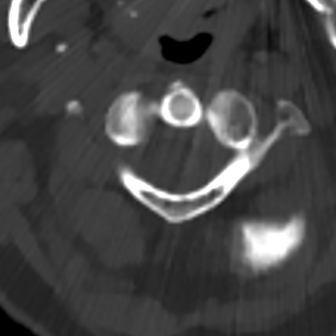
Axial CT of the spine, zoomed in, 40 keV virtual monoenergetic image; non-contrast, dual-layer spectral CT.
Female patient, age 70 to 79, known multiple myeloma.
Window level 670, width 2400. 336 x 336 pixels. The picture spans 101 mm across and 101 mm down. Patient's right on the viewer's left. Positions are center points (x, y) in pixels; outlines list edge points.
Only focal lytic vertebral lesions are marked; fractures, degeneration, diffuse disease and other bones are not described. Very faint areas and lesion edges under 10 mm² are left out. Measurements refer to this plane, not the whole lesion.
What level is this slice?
The slice cuts parts of C1 and C2.
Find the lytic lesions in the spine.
No lytic lesion was outlined on this cut.